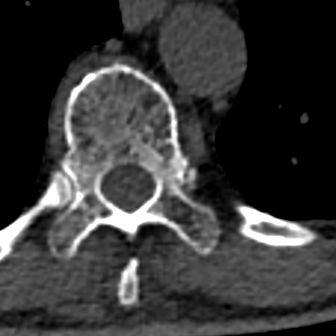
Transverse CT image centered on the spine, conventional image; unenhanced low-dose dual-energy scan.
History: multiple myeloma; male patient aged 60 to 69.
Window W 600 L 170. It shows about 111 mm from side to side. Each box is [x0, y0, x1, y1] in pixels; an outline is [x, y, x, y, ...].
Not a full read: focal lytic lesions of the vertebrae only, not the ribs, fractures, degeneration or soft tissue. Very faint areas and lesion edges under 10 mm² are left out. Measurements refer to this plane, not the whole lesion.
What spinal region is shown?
Thoracic spine.
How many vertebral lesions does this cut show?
Four focal lytic lesions.
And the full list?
- Focal lytic lesion, 14 x 6 mm, outline [75, 109, 85, 111, 82, 119, 85, 126, 83, 131, 93, 136, 94, 139, 87, 149, 81, 147, 71, 125, 71, 116].
- Focal lytic lesion, 6 x 5 mm, seen as 2 separate areas, of which the first was measured, [142, 91, 159, 108] and [118, 74, 135, 86].
- Focal lytic lesion, 8 x 6 mm, at [151, 115, 170, 138].
- Focal lytic lesion, 5 x 5 mm, at [157, 145, 171, 160].